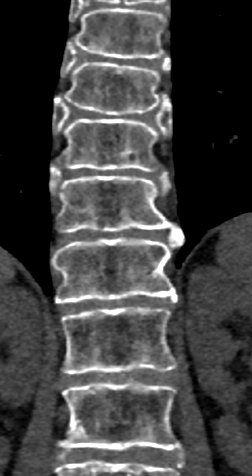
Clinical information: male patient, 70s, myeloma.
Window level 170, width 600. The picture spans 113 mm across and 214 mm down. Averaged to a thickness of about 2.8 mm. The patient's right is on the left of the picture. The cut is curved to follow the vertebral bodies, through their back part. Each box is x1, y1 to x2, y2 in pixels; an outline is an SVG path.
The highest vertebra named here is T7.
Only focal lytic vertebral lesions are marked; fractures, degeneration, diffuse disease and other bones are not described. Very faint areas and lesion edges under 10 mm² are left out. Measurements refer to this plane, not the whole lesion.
Spine CT, coronal reformat, conventional reconstruction; unenhanced low-dose dual-energy scan.
Levels shown: T7 to L3.
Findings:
- Focal lytic lesion, 4 mm, at x1=119 y1=320 x2=127 y2=328.
- Focal lytic lesion, partly visible, at x1=100 y1=472 x2=124 y2=475.